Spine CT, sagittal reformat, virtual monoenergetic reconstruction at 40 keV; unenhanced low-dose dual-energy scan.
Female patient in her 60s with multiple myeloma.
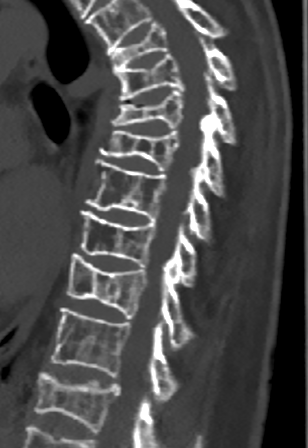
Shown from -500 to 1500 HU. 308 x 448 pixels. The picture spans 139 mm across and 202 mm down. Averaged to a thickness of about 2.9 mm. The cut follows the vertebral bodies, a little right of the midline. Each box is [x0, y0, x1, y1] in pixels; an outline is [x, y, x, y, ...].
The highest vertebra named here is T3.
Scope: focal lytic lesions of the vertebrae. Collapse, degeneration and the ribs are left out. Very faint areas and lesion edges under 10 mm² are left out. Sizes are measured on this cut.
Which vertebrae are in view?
The image shows T3 to L2.
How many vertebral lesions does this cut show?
Eleven focal lytic lesions.
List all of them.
- 13 by 12 mm focal lytic lesion, in 2 parts (size of the first), outline [119, 13, 124, 16, 122, 30, 120, 31, 118, 27, 114, 27, 113, 31, 117, 36, 115, 39, 111, 39, 108, 33, 96, 21, 96, 18, 100, 17, 102, 19, 107, 19, 108, 15, 115, 17] and [123, 0, 135, 11].
- 9 by 7 mm focal lytic lesion, at [130, 72, 144, 91].
- 5 by 3 mm focal lytic lesion, at [131, 111, 142, 118].
- 6 by 4 mm focal lytic lesion, at [166, 101, 176, 113].
- 8 by 3 mm focal lytic lesion, in 3 parts (size of the first), [156, 142, 163, 160], [136, 140, 150, 151] and [121, 136, 133, 150].
- 19 by 14 mm focal lytic lesion, in 2 parts (size of the first), [101, 169, 135, 204] and outline [146, 179, 158, 179, 159, 183, 153, 189, 150, 196, 150, 202, 145, 207, 143, 200, 144, 195, 140, 186].
- 16 by 13 mm focal lytic lesion, in 3 parts (size of the first), [86, 221, 116, 250], [122, 231, 139, 247] and [131, 250, 139, 257].
- 9 by 6 mm focal lytic lesion, at [75, 277, 90, 293].
- 20 by 12 mm focal lytic lesion, in 3 parts (size of the first), outline [69, 316, 79, 320, 81, 325, 89, 331, 89, 333, 84, 335, 80, 340, 67, 343, 69, 350, 76, 345, 76, 357, 63, 360, 60, 358, 60, 348, 67, 342, 67, 336, 75, 332, 72, 329, 67, 329, 67, 317], [87, 345, 100, 355] and [101, 325, 115, 332].
- 6 by 4 mm focal lytic lesion, at [56, 392, 66, 404].
- Partly shown focal lytic lesion, at [30, 436, 46, 447].